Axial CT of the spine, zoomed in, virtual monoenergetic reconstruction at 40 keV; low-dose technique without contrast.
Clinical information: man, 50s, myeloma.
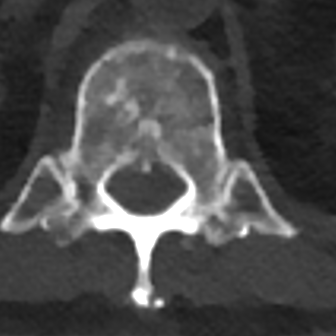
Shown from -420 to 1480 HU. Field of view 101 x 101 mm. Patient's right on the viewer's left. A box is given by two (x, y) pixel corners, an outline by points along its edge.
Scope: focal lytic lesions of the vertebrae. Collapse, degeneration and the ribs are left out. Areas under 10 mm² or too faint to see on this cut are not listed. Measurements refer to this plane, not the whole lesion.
Thoracic spine.
The vertebra's cross-section is at (43, 41)-(245, 303).
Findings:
16 by 7 mm lytic lesion, in 2 parts (size of the first), outline (119, 101) (122, 107) (110, 118) (109, 130) (103, 134) (102, 141) (97, 145) (86, 144) (85, 128) (88, 122) (103, 116) (108, 108) (114, 107) and (78, 182)-(90, 201).
24 by 14 mm lytic lesion, outline (188, 63) (207, 86) (210, 121) (192, 129) (172, 129) (169, 137) (165, 138) (161, 118) (167, 117) (171, 123) (181, 123) (185, 117) (205, 115) (205, 109) (192, 89) (178, 81) (184, 66).